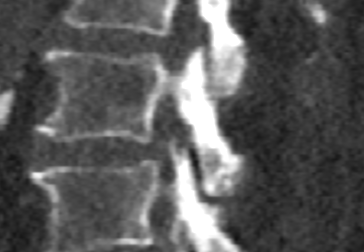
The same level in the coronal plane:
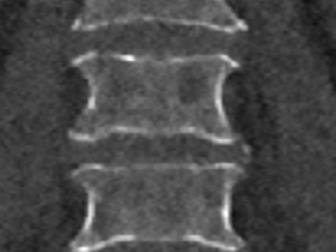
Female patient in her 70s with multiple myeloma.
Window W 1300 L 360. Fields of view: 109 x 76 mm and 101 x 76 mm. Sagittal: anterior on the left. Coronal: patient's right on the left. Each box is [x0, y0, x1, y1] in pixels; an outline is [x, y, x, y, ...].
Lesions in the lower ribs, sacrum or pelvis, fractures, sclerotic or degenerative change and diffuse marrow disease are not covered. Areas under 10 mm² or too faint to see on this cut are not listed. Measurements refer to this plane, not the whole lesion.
Two enlarged CT reformats of a vertebra, sagittal then coronal, standard (polyenergetic) image; non-contrast, dual-layer spectral CT.
The pictures show the lumbar spine.
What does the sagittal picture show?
Focal osteolytic lesion, 12 x 8 mm, at [105, 75, 142, 103].
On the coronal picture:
9 x 7 mm focal osteolytic lesion, at [179, 77, 206, 102].
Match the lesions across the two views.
The lesion at [105, 75, 142, 103] (sagittal) is the one at [179, 77, 206, 102] (coronal): 11 mm front to back, 8 mm side to side, 8 mm tall.